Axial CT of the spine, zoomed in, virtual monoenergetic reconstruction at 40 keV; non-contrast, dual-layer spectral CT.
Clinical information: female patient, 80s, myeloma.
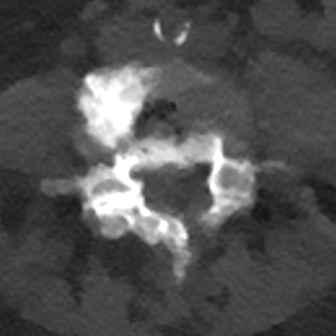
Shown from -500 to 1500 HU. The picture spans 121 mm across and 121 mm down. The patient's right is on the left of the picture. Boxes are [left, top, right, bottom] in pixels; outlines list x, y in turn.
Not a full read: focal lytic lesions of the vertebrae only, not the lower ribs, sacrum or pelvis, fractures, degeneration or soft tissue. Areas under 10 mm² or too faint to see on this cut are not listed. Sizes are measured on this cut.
The slice lies in the lumbar spine.
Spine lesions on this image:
No lytic lesion is recorded on this cut.